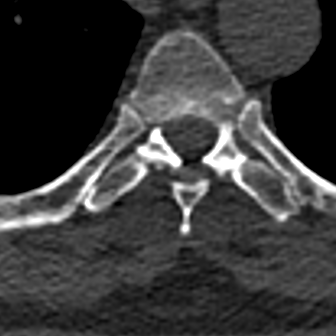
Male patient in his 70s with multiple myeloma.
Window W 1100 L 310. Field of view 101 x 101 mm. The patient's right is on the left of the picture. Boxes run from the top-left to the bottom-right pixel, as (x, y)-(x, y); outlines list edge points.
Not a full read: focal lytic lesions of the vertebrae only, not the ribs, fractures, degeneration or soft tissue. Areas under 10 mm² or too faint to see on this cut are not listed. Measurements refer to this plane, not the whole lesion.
Spine CT, axial close-up, conventional image; non-contrast, dual-layer spectral CT.
Thoracic spine.
Levels in the slice: T5 and T6.
Findings:
No lytic lesion is recorded on this cut.